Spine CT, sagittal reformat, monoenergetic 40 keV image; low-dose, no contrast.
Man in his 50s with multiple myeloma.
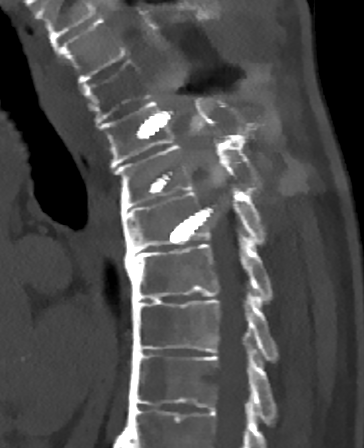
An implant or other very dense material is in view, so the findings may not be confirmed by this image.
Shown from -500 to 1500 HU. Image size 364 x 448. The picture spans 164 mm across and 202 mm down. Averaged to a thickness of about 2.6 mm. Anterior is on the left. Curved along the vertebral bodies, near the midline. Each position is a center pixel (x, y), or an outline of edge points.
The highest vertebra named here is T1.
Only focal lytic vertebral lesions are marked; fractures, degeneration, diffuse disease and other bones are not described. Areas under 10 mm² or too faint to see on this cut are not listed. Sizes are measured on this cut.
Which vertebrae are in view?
Vertebrae in view: T1 to T10.
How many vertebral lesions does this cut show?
Four osteolytic lesions.
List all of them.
- 9 x 5 mm osteolytic lesion, at center (83, 64).
- 13 x 10 mm osteolytic lesion, at center (154, 282).
- 20 x 14 mm osteolytic lesion, at center (156, 325).
- 20 x 12 mm osteolytic lesion, at center (152, 379).